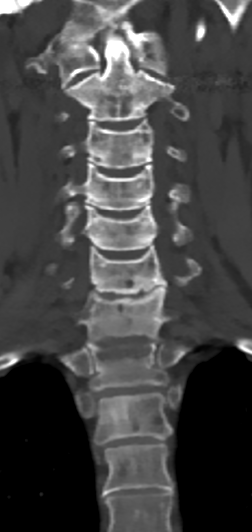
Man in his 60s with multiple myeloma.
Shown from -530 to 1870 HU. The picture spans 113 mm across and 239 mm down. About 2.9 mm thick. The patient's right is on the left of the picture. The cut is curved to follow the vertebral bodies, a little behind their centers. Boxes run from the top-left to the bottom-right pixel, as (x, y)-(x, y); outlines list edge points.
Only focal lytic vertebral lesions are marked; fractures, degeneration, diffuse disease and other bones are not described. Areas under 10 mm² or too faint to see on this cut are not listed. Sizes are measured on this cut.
Spine CT, coronal reformat, virtual monoenergetic reconstruction at 40 keV; non-contrast, dual-layer spectral CT.
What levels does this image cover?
Vertebrae in view: C1 to T4.
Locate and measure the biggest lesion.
17 mm osteolytic lesion, at (96, 346)-(133, 360).
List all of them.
- 10 mm osteolytic lesion, in 2 parts (size of the first), (120, 95)-(130, 116) and (107, 95)-(115, 103).
- 5 mm osteolytic lesion, at (148, 259)-(154, 269).
- 17 mm osteolytic lesion, at (96, 346)-(133, 360).
- 5 mm osteolytic lesion, at (133, 420)-(138, 429).
- 12 mm osteolytic lesion, at (144, 398)-(162, 424).
- 8 mm osteolytic lesion, at (118, 461)-(128, 476).